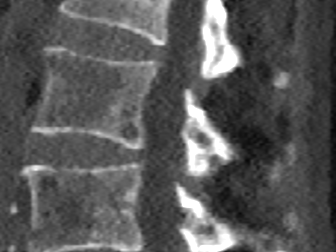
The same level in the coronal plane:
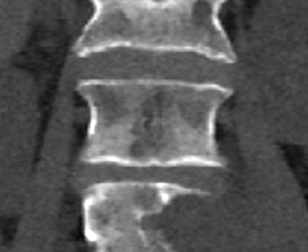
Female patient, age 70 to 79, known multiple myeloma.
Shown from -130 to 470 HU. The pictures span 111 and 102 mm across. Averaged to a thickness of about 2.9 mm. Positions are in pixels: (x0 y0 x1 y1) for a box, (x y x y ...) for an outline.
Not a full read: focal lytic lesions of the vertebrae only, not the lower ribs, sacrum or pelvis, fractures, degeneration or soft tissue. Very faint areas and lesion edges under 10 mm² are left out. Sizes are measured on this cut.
Two enlarged CT reformats of a vertebra, sagittal then coronal, virtual monoenergetic reconstruction at 80 keV; unenhanced low-dose dual-energy scan.
Lumbar spine.
Centered on L2. Neighbors in view: L1 and L3.
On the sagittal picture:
[{"label": "lytic lesion", "size": "6 x 5 mm", "location": "(121 124 137 140)"},
{"label": "lytic lesion", "size": "14 x 10 mm", "location": "(43 200 79 229)"}]
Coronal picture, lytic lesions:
[{"label": "lytic lesion", "size": "partly shown", "location": "(192 0 211 26)"}]